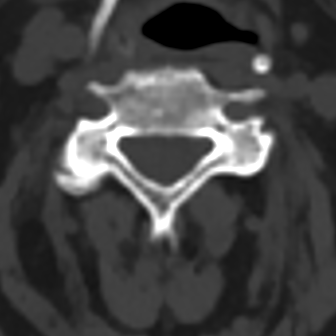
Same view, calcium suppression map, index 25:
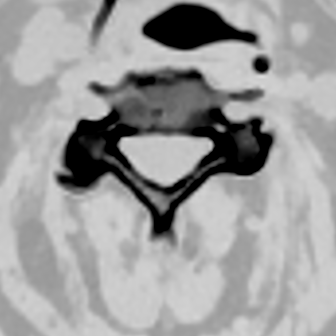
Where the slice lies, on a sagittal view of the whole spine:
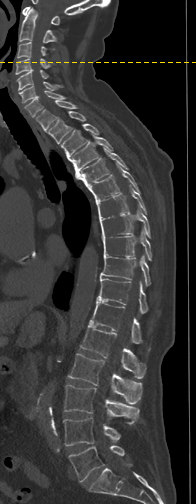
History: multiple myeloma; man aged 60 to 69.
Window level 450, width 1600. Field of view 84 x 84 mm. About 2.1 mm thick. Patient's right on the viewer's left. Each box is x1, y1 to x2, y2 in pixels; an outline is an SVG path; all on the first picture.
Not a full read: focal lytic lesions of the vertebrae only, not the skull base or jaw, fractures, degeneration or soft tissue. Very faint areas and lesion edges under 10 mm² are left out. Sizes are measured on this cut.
First image: spine CT, axial close-up, monoenergetic 40 keV image; low-dose, no contrast.
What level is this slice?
The slice cuts parts of C3 and C4.
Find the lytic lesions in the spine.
No lytic lesion is recorded on this cut.